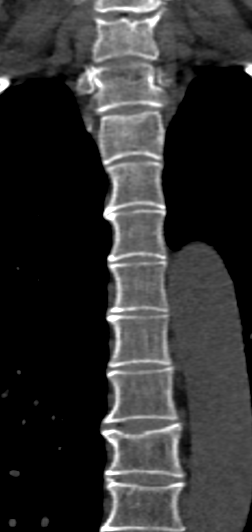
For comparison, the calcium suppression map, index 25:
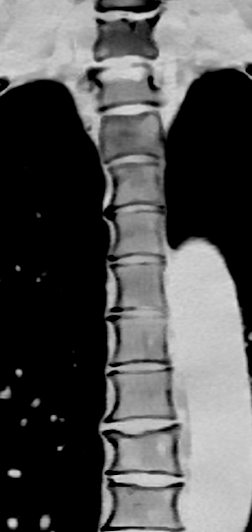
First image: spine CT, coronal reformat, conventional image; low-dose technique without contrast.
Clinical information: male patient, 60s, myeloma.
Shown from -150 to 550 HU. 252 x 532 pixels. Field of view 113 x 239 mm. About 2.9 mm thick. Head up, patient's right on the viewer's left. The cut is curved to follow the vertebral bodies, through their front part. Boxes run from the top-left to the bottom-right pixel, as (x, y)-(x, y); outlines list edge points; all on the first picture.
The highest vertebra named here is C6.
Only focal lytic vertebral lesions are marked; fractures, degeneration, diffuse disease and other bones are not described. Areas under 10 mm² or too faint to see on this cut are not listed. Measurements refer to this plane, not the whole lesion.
The image shows C6 to T9.
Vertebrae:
C6: (73, 0)-(160, 12); C7: (93, 13)-(160, 60); T1: (92, 63)-(166, 111); T2: (98, 112)-(164, 163); T3: (106, 162)-(164, 210); T4: (107, 210)-(165, 260); T5: (109, 262)-(167, 311); T6: (108, 315)-(170, 366); T7: (105, 368)-(177, 422); T8: (103, 424)-(182, 476); T9: (101, 480)-(184, 531)
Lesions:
17 x 5 mm focal lytic lesion, at (103, 68)-(140, 79). Focal lytic lesion, 7 x 4 mm, at (157, 443)-(165, 457).
In all, two focal lytic lesions on this image. Largest: 17 x 5 mm.